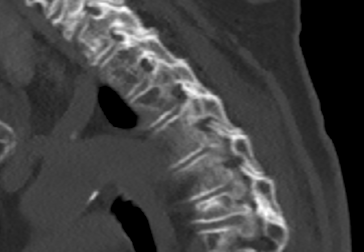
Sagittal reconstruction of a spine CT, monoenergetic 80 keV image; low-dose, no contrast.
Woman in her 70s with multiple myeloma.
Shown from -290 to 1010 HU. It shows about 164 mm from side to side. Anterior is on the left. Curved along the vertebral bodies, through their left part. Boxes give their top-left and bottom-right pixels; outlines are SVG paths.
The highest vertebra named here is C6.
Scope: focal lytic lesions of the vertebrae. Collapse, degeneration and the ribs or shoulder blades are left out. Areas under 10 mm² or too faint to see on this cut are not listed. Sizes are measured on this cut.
Vertebrae in view: C6 to T7.
Recorded lesions:
8 by 6 mm focal osteolytic lesion, at x1=120 y1=49 x2=134 y2=63.
6 by 3 mm focal osteolytic lesion, at x1=125 y1=75 x2=136 y2=82.
12 by 8 mm focal osteolytic lesion, at x1=137 y1=89 x2=164 y2=106.
5 by 4 mm focal osteolytic lesion, at x1=209 y1=234 x2=218 y2=242.